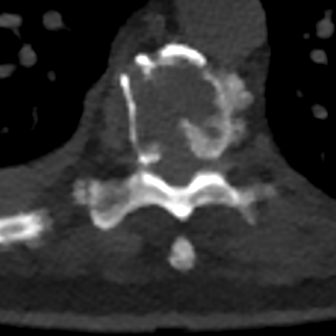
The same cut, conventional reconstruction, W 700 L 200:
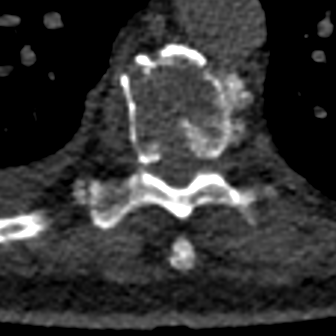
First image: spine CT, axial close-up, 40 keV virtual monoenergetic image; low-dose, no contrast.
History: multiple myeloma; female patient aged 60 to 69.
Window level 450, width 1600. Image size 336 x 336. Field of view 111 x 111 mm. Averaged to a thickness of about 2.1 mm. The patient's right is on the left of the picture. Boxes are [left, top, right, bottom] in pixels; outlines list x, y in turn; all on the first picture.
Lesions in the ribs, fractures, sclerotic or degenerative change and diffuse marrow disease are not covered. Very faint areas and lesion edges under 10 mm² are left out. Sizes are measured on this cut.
Thoracic spine.
The slice cuts parts of T8 and T9.
Recorded lesions:
Focal osteolytic lesion, 33 x 28 mm, outline [181, 59, 198, 68, 214, 87, 217, 110, 201, 126, 180, 118, 179, 131, 185, 139, 180, 147, 163, 146, 160, 141, 140, 147, 130, 74, 139, 68, 145, 81, 156, 83, 160, 66, 177, 65].
Summary: one focal osteolytic lesion.